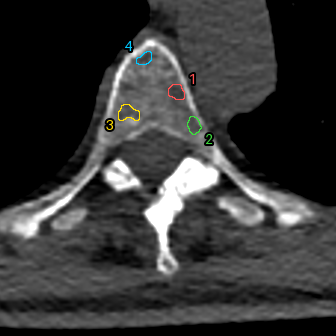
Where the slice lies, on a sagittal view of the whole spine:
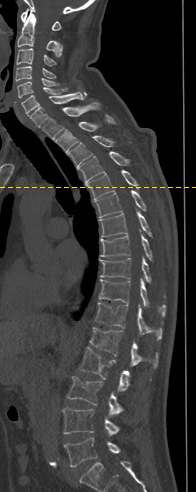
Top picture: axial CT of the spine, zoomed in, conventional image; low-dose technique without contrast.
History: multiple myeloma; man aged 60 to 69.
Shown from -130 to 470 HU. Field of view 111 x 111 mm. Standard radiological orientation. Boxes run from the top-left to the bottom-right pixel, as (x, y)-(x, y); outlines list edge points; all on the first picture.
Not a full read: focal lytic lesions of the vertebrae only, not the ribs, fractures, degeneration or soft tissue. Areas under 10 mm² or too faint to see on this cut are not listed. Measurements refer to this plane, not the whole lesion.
Levels in the slice: T5 and T6.
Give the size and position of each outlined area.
1. Focal lytic lesion, 0.6 x 0.4 cm, at (169, 85)-(183, 98).
2. Focal lytic lesion, 0.6 x 0.4 cm, at (188, 117)-(200, 133).
3. Focal lytic lesion, 0.7 x 0.5 cm, at (119, 105)-(138, 119).
4. Focal lytic lesion, 0.5 x 0.3 cm, at (137, 52)-(150, 63).